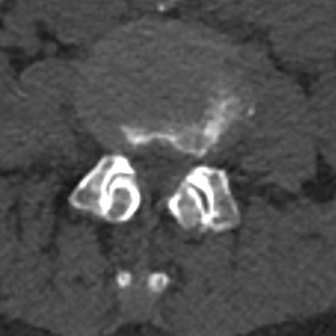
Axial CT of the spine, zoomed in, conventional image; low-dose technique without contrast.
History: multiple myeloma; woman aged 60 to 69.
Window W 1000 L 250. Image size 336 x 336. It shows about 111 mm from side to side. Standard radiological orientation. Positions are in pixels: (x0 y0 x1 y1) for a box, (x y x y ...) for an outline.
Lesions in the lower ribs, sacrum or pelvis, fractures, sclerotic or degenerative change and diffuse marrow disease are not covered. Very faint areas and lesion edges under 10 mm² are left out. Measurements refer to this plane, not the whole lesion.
Lumbar spine.
The slice cuts parts of L3 and L4.
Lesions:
No lytic lesion is recorded on this cut.